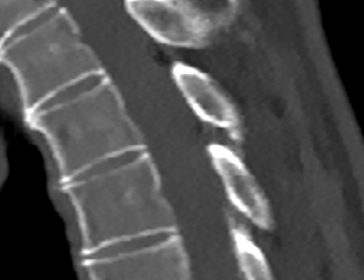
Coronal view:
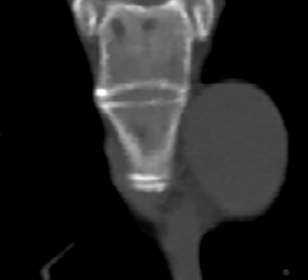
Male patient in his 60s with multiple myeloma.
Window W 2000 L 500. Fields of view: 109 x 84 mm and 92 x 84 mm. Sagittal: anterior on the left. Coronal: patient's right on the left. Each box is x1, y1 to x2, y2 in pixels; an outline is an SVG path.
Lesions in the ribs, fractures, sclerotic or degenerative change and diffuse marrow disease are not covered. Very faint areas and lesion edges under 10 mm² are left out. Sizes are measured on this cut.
Spine CT, one level in sagittal and coronal reformats, virtual monoenergetic reconstruction at 40 keV; unenhanced low-dose dual-energy scan.
Region: thoracic spine.
Centered on T5. Also in view: T3, T4, T6 and T7.
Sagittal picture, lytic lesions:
Focal osteolytic lesion, 5 mm, at x1=56 y1=126 x2=68 y2=142.
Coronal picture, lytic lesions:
Focal osteolytic lesion, 5 mm, at x1=111 y1=20 x2=124 y2=35. Focal osteolytic lesion, 5 mm, at x1=132 y1=125 x2=147 y2=141.
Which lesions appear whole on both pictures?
Sagittal x1=56 y1=126 x2=68 y2=142 matches coronal x1=132 y1=125 x2=147 y2=141; AP 4 mm, transverse 5 mm, craniocaudal 5 mm.